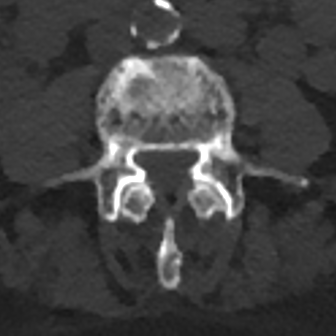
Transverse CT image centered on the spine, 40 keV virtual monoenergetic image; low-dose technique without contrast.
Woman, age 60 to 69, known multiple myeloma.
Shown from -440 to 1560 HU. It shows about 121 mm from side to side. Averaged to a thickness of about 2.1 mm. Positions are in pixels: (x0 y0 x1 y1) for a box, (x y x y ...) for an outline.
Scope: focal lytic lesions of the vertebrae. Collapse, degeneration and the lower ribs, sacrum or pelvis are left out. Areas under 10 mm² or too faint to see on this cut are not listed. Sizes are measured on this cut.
Lumbar spine.
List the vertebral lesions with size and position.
Focal osteolytic lesion, 8 x 5 mm, seen as 3 separate areas, of which the first was measured, (144 130 164 143), (204 108 225 121) and (112 108 121 124).